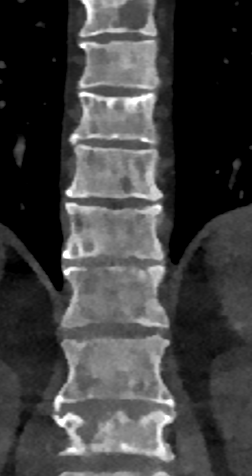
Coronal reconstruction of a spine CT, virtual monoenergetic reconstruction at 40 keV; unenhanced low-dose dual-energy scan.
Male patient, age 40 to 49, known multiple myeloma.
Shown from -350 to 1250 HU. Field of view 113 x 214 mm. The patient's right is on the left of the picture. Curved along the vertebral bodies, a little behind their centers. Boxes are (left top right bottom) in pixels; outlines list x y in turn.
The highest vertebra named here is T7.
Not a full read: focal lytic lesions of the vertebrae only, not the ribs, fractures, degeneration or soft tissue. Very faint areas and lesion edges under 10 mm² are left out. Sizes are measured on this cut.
Levels shown: T7 to L3.
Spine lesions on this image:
Partly visible focal osteolytic lesion, at (113 0 147 28). 8 mm focal osteolytic lesion, at (120 176 131 193). 8 mm focal osteolytic lesion, at (74 212 82 230). 6 mm focal osteolytic lesion, at (83 240 93 251). Focal osteolytic lesion, 5 mm, at (135 307 145 315). 12 mm focal osteolytic lesion, at (76 375 101 393). 8 mm focal osteolytic lesion, at (133 380 150 394). 12 mm focal osteolytic lesion, at (76 418 97 442).
In all, eight focal osteolytic lesions on this image.